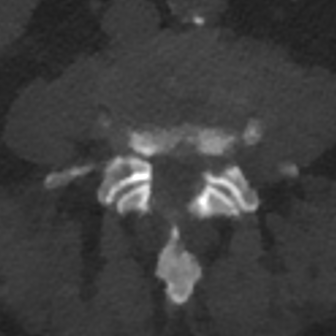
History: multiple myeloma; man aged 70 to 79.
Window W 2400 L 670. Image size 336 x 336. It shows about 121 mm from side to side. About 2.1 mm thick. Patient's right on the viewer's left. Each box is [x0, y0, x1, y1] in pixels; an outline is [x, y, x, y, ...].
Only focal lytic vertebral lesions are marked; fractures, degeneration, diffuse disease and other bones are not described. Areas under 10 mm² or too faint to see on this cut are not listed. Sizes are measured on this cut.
Spine CT, axial close-up, virtual monoenergetic reconstruction at 40 keV; low-dose, no contrast.
The slice lies in the lumbar spine.
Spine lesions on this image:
No lytic lesion is recorded on this cut.